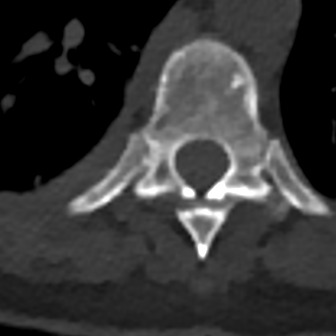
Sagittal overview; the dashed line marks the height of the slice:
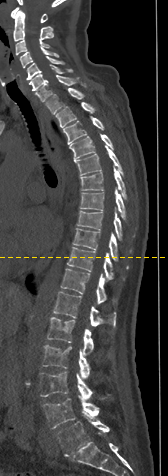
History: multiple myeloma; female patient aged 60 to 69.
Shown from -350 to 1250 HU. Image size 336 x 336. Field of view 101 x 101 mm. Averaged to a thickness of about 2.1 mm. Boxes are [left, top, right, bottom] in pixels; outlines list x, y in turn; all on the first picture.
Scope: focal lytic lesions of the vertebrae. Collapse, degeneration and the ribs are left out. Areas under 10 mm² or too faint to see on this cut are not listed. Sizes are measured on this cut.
First image: axial CT of the spine, zoomed in, virtual monoenergetic reconstruction at 40 keV; low-dose technique without contrast.
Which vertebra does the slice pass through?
Levels in the slice: T9 and T10.
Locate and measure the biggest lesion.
No lytic lesion is recorded on this cut.